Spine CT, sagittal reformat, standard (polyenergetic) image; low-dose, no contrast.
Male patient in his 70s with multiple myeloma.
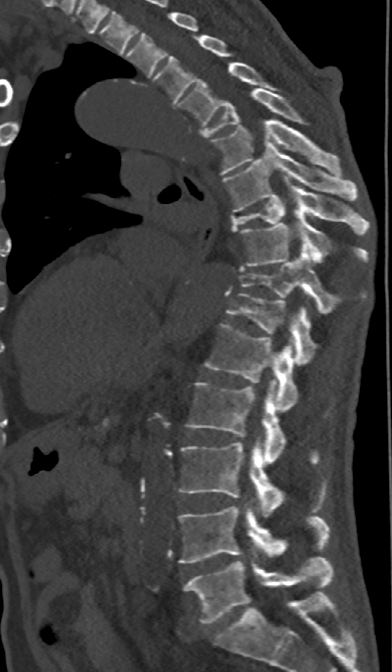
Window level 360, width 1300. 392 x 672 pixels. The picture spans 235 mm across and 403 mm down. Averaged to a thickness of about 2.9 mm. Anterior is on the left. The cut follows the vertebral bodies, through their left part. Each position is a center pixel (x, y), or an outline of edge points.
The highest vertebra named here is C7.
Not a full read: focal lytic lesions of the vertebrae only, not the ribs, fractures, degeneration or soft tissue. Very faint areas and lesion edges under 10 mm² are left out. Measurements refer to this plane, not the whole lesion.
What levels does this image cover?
The image shows C7 to L5.
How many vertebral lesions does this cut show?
Five osteolytic lesions.
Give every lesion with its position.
Osteolytic lesion, 5 by 3 mm, at center (83, 13).
Osteolytic lesion, 9 by 6 mm, at center (168, 79).
Osteolytic lesion, 6 by 5 mm, seen as 3 separate areas, of which the first was measured, center (286, 277), center (277, 283) and center (250, 280).
Osteolytic lesion, 11 by 6 mm, at center (239, 300).
Osteolytic lesion, 12 by 6 mm, at center (237, 353).